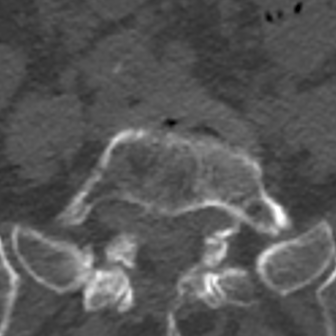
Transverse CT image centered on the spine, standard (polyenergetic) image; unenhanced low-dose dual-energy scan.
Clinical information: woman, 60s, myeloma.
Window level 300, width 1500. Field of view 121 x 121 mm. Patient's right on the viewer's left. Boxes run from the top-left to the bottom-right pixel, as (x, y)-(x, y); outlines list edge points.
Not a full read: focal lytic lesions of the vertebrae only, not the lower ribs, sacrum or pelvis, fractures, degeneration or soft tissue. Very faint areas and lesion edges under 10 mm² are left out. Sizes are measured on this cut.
Lumbar spine.
Level: L5.
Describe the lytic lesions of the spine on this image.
Focal lytic lesion, 1.0 x 0.8 cm, at (127, 155)-(155, 178). 0.9 x 0.5 cm focal lytic lesion, at (173, 171)-(190, 194). Focal lytic lesion, 0.9 x 0.6 cm, at (210, 165)-(228, 187).
In all, three focal lytic lesions on this image. Largest: 1.0 x 0.8 cm.